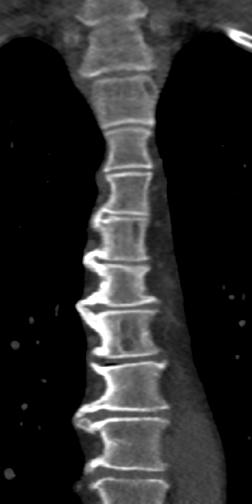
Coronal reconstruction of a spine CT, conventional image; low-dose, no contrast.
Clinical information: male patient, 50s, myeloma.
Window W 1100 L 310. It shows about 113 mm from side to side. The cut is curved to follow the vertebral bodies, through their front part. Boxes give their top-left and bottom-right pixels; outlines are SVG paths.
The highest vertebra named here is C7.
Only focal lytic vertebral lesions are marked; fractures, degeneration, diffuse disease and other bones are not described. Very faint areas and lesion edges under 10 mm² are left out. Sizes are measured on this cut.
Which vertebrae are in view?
The image shows C7 to T10.
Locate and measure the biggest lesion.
11 x 6 mm osteolytic lesion, at x1=121 y1=329 x2=138 y2=350.
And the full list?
6 x 3 mm osteolytic lesion, at x1=144 y1=82 x2=152 y2=92.
7 x 2 mm osteolytic lesion, at x1=133 y1=223 x2=138 y2=237.
11 x 6 mm osteolytic lesion, at x1=121 y1=329 x2=138 y2=350.